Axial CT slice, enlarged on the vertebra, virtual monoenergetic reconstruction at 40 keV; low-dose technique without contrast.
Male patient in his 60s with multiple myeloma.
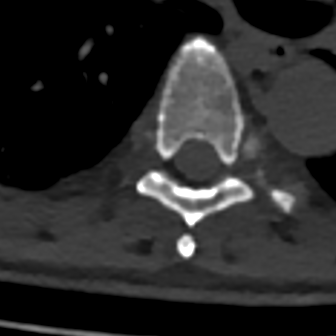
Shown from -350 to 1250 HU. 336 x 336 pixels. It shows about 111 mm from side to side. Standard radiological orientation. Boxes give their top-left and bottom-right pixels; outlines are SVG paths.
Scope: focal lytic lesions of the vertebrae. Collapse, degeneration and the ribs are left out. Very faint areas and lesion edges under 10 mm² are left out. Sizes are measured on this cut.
The slice lies in the thoracic spine.
The vertebra's cross-section is at x1=137 y1=37 x2=251 y2=224.
Recorded lesions:
[{"label": "focal osteolytic lesion", "size": "7 by 4 mm", "location": "x1=218 y1=95 x2=231 y2=114"}]